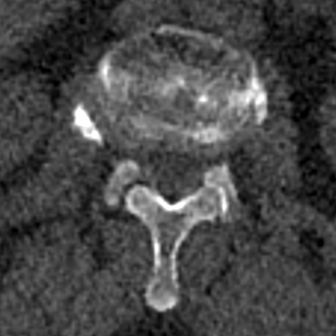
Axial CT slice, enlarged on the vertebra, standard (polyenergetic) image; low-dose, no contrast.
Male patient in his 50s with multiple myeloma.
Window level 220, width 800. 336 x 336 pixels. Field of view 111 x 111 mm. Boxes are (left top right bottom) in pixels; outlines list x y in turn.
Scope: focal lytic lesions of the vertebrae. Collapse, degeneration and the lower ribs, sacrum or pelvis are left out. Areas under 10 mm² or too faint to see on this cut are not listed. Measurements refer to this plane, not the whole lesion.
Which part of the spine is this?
The slice lies in the lumbar spine.
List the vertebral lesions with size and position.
No focal lytic lesion is marked on this image.